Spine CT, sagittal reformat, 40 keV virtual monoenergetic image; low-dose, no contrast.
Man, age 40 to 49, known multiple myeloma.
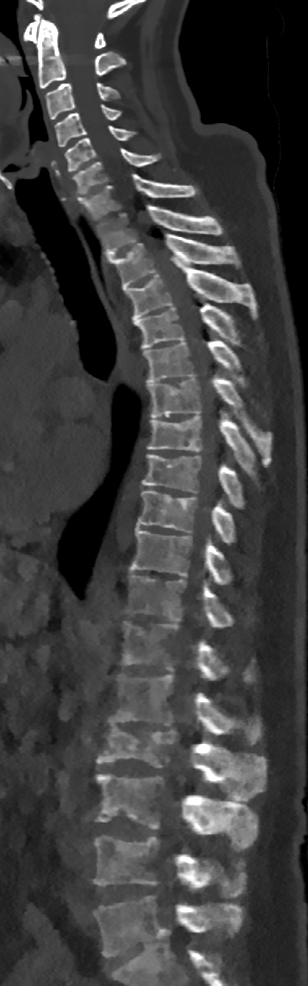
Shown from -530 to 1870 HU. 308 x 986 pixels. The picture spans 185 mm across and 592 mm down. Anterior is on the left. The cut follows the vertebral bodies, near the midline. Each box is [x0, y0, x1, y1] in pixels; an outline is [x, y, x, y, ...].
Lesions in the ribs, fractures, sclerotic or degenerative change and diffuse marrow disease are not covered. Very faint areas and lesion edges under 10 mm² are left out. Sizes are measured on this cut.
Levels shown: C1 to L5.
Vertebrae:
C1: [24, 13, 104, 48]; C2: [36, 19, 125, 87]; C3: [45, 83, 117, 118]; C4: [55, 104, 120, 146]; C5: [64, 126, 135, 171]; C6: [73, 148, 159, 192]; C7: [78, 174, 195, 220]; T1: [99, 205, 221, 255]; T2: [109, 234, 239, 288]; T3: [125, 257, 255, 319]; T4: [134, 304, 238, 347]; T5: [144, 340, 245, 381]; T6: [148, 379, 272, 464]; T7: [148, 414, 254, 474]; T8: [143, 455, 243, 506]; T9: [138, 492, 234, 544]; T10: [130, 530, 231, 584]; T11: [126, 575, 231, 627]; T12: [121, 622, 254, 682]; L1: [113, 675, 260, 742]; L2: [97, 729, 265, 801]; L3: [96, 776, 257, 849]; L4: [93, 836, 245, 896]; L5: [94, 896, 242, 956]
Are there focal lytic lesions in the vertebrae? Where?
- 5 mm lytic lesion, at [79, 144, 84, 151].
- 5 mm lytic lesion, at [156, 331, 163, 337].
- 12 mm lytic lesion, at [156, 387, 163, 406].
- 6 mm lytic lesion, at [152, 471, 160, 478].
- 8 mm lytic lesion, at [145, 512, 156, 522].
- 6 mm lytic lesion, at [151, 499, 160, 508].
- 8 mm lytic lesion, at [133, 601, 145, 609].
- 8 mm lytic lesion, at [152, 582, 164, 587].
- 8 mm lytic lesion, at [118, 696, 126, 707].
- 11 mm lytic lesion, at [101, 840, 114, 856].
- 8 mm lytic lesion, at [143, 860, 155, 871].
- 6 mm lytic lesion, at [150, 846, 158, 851].
- 10 mm lytic lesion, at [142, 915, 153, 928].